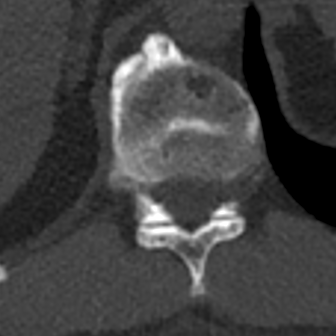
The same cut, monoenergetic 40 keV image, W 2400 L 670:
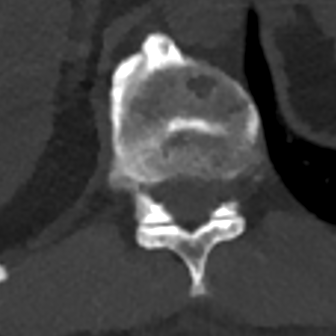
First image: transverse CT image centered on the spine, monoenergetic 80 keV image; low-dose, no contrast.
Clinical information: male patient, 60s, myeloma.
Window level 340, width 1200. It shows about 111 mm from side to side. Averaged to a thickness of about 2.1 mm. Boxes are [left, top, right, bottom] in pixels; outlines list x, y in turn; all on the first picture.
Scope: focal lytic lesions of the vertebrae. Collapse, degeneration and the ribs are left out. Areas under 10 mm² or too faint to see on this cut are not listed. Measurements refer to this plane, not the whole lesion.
Thoracic spine.
The slice cuts parts of T11 and T12.
Lesions:
Lytic lesion, 1.0 x 0.7 cm, at [187, 75, 215, 97].
In all, one lytic lesion on this image.